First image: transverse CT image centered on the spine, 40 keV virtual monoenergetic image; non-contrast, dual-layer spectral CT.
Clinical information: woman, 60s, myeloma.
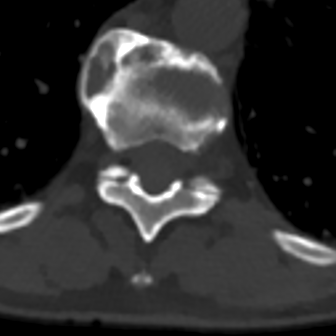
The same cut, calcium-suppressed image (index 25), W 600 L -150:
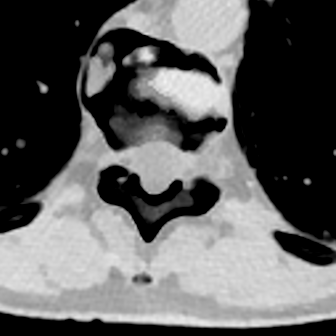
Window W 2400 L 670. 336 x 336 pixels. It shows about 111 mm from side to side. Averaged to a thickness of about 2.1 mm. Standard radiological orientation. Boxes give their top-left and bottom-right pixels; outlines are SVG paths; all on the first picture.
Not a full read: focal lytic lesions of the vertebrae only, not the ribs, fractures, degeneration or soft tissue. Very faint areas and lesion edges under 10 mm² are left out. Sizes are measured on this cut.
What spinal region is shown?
The slice lies in the thoracic spine.
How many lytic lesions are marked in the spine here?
One focal lytic lesion.
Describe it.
- 13 by 8 mm focal lytic lesion, at x1=87 y1=57 x2=112 y2=95.